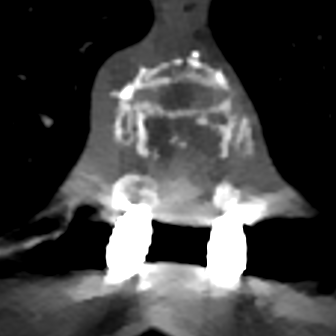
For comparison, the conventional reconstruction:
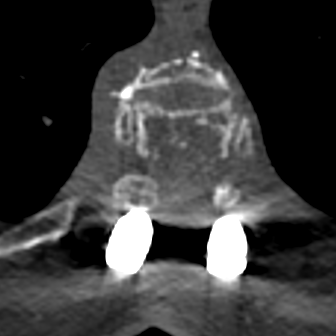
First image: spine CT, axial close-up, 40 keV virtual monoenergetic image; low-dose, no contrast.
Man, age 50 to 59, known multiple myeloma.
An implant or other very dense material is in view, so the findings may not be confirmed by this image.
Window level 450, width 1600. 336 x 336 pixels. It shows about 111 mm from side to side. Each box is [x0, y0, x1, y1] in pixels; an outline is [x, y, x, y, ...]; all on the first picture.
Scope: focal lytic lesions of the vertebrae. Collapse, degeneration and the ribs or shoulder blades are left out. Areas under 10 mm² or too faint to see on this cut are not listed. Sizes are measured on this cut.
Region: thoracic spine.
The slice cuts parts of T2 and T3.
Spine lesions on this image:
24 by 12 mm lytic lesion, in 2 parts (size of the first), outline [182, 116, 193, 119, 197, 125, 214, 131, 221, 138, 216, 155, 211, 156, 190, 144, 189, 140, 177, 131, 158, 144, 154, 143, 155, 119, 173, 121] and [210, 113, 224, 124].
Summary: one lytic lesion.